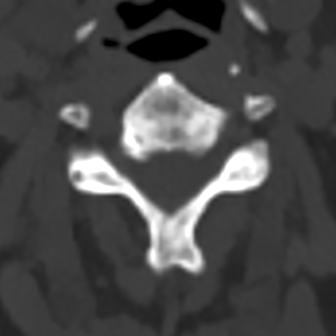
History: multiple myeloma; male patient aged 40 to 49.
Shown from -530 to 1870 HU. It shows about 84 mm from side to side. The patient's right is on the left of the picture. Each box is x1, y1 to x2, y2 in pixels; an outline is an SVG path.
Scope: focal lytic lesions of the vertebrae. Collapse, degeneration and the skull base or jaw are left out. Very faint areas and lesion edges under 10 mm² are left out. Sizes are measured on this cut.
Axial CT slice, enlarged on the vertebra, monoenergetic 40 keV image; non-contrast, dual-layer spectral CT.
Cervical spine.
Vertebra: x1=61 y1=73 x2=273 y2=271.
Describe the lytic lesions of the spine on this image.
No lytic lesion was outlined on this cut.